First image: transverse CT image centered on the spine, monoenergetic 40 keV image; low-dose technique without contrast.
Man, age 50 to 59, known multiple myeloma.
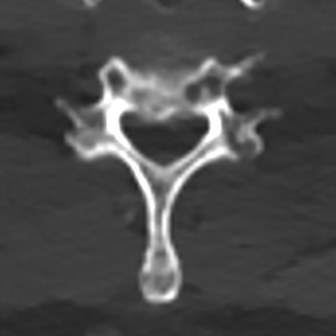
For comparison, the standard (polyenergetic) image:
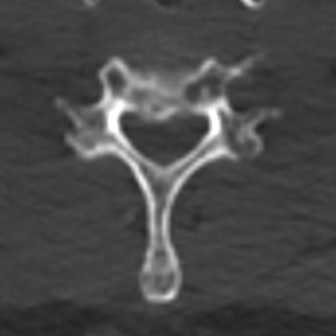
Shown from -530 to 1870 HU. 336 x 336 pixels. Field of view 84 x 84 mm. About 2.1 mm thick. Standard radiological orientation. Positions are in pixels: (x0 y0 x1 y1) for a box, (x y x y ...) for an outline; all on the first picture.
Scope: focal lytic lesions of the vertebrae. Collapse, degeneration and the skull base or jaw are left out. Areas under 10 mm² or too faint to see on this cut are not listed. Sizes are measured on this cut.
The slice lies in the cervical spine.
This is C6.
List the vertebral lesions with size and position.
Osteolytic lesion, 9 mm, outline (209 76 220 83 214 91 202 85 196 98 186 97 190 85).
Total: one osteolytic lesion.